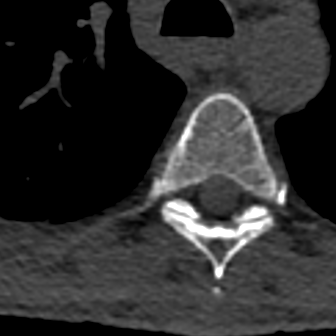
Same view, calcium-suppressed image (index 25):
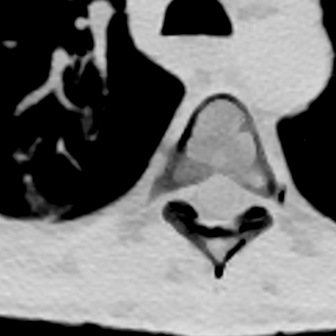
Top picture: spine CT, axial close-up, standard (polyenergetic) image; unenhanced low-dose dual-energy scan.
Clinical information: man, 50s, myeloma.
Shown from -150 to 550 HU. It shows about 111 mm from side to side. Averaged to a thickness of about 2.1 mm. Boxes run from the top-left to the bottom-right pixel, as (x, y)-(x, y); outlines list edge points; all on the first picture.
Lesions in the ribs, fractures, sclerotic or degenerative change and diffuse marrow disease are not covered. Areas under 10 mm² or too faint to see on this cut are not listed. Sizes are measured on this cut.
Region: thoracic spine.
The vertebra's cross-section is at (162, 94)-(275, 277).
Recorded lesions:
No focal lytic lesion is marked on this image.